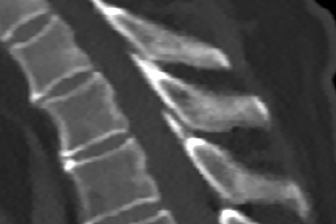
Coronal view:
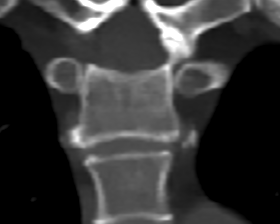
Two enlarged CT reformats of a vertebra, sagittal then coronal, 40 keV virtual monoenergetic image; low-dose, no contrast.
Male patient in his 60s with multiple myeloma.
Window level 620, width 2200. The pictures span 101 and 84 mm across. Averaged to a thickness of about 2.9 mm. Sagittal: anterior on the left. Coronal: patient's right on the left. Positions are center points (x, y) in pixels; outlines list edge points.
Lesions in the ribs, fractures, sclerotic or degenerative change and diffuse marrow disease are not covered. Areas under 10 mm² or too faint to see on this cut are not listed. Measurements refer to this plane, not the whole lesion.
The pictures show the thoracic spine.
The pictures are centered on T3. Also in view: T1, T2, T4 and T5.
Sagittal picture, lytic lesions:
No lytic lesion is recorded on this cut.
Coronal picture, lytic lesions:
- Osteolytic lesion, partly visible, at center (68, 5).